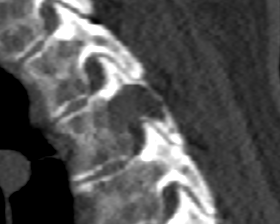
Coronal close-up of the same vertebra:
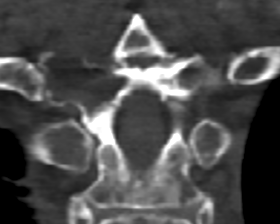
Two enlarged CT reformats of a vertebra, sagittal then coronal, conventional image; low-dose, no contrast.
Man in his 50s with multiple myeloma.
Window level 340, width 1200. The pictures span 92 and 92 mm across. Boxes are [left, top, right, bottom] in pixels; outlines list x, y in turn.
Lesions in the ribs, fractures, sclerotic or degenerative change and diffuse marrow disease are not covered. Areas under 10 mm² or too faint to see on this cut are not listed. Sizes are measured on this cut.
Region: thoracic spine.
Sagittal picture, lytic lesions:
| Finding | Size | Location |
|---|---|---|
| focal osteolytic lesion | partly shown, about 100 HU inside | outline [2, 0, 7, 2, 26, 0, 23, 12, 8, 13, 3, 20, 3, 28, 8, 30, 8, 34, 20, 40, 20, 45, 9, 51, 5, 49, 1, 40, 0, 2] |
| focal osteolytic lesion | 6 mm | [56, 83, 72, 101] |
| focal osteolytic lesion | 5 mm | [94, 152, 107, 163] |
| focal osteolytic lesion | 11 mm, about -20 HU inside | [137, 90, 160, 117] |
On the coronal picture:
| Label | Size on this cut | Position |
|---|---|---|
| focal osteolytic lesion | 5 mm | [95, 190, 109, 202] |
| focal osteolytic lesion | 7 mm | [181, 182, 192, 202] |